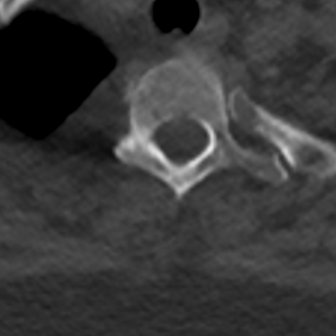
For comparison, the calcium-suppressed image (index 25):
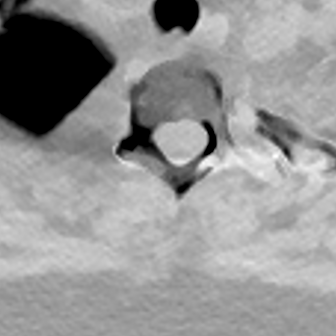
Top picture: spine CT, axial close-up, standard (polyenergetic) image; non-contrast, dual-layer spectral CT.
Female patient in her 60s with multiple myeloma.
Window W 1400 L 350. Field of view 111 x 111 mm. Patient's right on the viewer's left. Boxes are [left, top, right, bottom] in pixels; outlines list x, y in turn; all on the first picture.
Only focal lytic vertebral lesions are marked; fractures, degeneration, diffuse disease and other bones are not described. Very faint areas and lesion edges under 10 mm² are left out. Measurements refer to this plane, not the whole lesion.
Thoracic spine.
This is T2.
The vertebra's cross-section is at [116, 57, 286, 195].
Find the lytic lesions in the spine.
No lytic lesion is recorded on this cut.